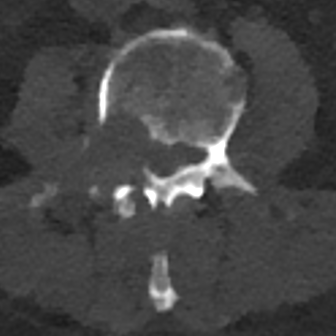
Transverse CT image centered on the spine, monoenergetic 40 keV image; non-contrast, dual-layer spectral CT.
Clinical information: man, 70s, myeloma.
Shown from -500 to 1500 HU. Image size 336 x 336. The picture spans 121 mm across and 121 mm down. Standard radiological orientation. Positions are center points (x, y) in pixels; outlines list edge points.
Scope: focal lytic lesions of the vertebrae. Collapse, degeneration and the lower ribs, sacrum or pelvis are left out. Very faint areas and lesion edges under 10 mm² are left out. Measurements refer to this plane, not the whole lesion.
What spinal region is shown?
Lumbar spine.
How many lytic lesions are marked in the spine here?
Three lytic lesions.
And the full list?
- 18 mm lytic lesion, outline (118, 98) (120, 99) (119, 105) (124, 111) (148, 127) (146, 138) (135, 141) (122, 135) (114, 135) (105, 128) (106, 120) (116, 112) (116, 100).
- 30 mm lytic lesion, outline (155, 44) (168, 44) (174, 49) (183, 44) (196, 47) (197, 54) (192, 63) (195, 68) (189, 72) (185, 81) (180, 81) (179, 68) (174, 65) (167, 77) (169, 86) (163, 89) (158, 89) (157, 83) (144, 73) (140, 82) (133, 84) (128, 91) (127, 83) (132, 80) (132, 72) (117, 70) (116, 67) (128, 60) (131, 52).
- 11 mm lytic lesion, at center (233, 85).